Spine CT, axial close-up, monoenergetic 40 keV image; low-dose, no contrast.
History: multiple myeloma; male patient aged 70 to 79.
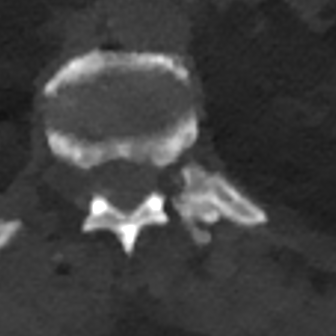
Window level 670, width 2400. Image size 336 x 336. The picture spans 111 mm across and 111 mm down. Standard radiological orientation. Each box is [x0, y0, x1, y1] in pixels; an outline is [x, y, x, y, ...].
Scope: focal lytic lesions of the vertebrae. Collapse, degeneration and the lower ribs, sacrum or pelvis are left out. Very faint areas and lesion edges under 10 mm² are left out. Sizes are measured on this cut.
Thoracic and lumbar spine.
The vertebra's cross-section is at [48, 118, 210, 252].
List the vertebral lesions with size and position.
No lytic lesion was outlined on this cut.